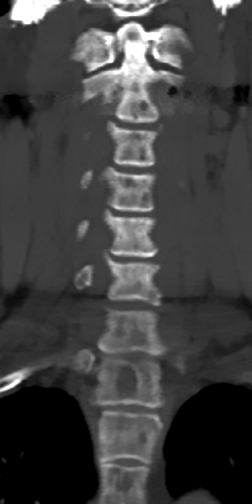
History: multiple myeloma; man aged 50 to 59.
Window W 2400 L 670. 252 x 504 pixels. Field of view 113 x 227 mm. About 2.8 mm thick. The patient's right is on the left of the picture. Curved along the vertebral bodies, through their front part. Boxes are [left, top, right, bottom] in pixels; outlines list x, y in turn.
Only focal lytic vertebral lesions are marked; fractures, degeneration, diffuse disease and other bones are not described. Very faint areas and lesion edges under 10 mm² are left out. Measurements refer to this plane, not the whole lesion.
Coronal CT reformat of the spine, 40 keV virtual monoenergetic image; low-dose technique without contrast.
Vertebrae in view: C1 to T3.
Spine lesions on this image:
| Finding | Size | Location |
|---|---|---|
| focal lytic lesion | 12 x 8 mm | [117, 367, 135, 390] |
| focal lytic lesion | 8 x 5 mm | [117, 477, 131, 490] |